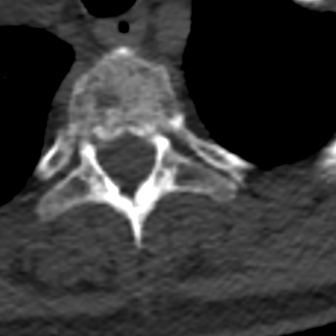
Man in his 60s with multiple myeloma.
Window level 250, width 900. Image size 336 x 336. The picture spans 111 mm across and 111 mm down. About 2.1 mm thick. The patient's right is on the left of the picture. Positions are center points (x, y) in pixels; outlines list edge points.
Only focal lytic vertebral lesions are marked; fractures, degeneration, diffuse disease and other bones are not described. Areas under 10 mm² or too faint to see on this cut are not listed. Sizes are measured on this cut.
Axial CT slice, enlarged on the vertebra, conventional image; non-contrast, dual-layer spectral CT.
Region: thoracic spine.
The slice cuts parts of T2 and T3.
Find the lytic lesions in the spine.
0.8 x 0.6 cm focal lytic lesion, at center (107, 99). 1.1 x 0.4 cm focal lytic lesion, at center (144, 74). Focal lytic lesion, 0.7 x 0.5 cm, at center (168, 104).
Total: three focal lytic lesions. Largest: 1.1 x 0.4 cm.